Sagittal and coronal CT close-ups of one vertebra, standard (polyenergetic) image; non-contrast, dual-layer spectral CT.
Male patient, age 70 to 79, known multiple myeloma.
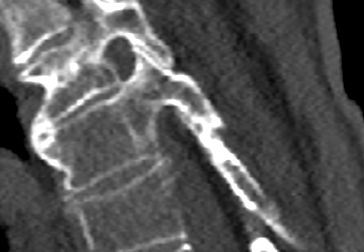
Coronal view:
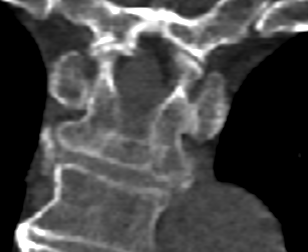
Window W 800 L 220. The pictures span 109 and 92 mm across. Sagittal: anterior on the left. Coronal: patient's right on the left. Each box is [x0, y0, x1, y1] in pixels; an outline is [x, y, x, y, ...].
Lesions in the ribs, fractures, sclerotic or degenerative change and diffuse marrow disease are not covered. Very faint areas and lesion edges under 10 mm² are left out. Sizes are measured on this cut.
The pictures show the thoracic spine.
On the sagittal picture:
Focal osteolytic lesion, 0.7 x 0.6 cm, at [130, 108, 148, 129].
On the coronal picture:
Focal osteolytic lesion, 0.8 x 0.6 cm, outline [107, 108, 112, 109, 109, 125, 93, 126, 90, 122, 91, 116, 98, 110].
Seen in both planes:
The lesion at [130, 108, 148, 129] (sagittal) is the one at [90, 108, 112, 127] (coronal): 6 mm front to back, 7 mm side to side, 6 mm tall.